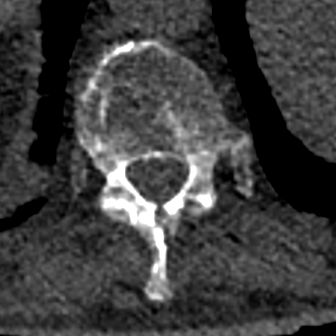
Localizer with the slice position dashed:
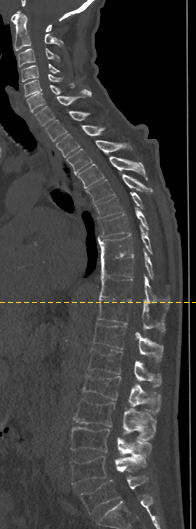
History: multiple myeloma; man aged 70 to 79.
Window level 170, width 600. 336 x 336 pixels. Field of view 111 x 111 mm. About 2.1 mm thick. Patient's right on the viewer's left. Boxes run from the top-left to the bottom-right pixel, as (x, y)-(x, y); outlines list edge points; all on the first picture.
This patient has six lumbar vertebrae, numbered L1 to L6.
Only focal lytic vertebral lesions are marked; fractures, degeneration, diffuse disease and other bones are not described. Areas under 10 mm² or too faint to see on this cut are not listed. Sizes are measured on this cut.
First image: transverse CT image centered on the spine, conventional reconstruction; unenhanced low-dose dual-energy scan.
Levels in the slice: T10 and T11.
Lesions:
16 by 7 mm focal lytic lesion, in 2 parts (size of the first), (110, 51)-(156, 79) and outline (116, 86) (124, 86) (132, 90) (133, 96) (138, 99) (138, 107) (121, 106) (120, 114) (108, 120) (107, 111) (114, 104) (123, 103) (120, 96) (113, 96) (113, 88); about 10 HU inside.
Summary: one focal lytic lesion.